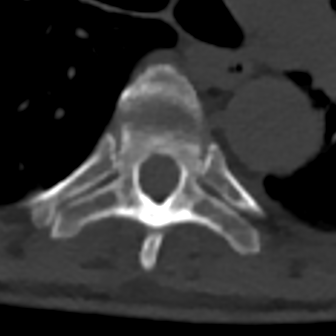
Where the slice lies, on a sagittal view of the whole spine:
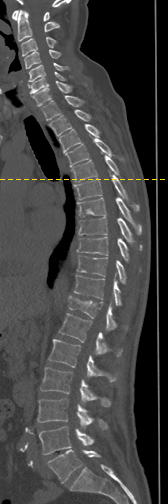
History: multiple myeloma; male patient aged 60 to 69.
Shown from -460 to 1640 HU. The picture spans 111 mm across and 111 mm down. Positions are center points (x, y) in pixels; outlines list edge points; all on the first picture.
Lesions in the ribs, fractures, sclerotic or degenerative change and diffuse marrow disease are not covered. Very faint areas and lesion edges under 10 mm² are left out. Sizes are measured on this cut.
Top picture: axial CT of the spine, zoomed in, virtual monoenergetic reconstruction at 40 keV; low-dose, no contrast.
The slice cuts parts of T5 and T6.
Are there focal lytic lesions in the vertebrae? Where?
No lytic lesion is recorded on this cut.